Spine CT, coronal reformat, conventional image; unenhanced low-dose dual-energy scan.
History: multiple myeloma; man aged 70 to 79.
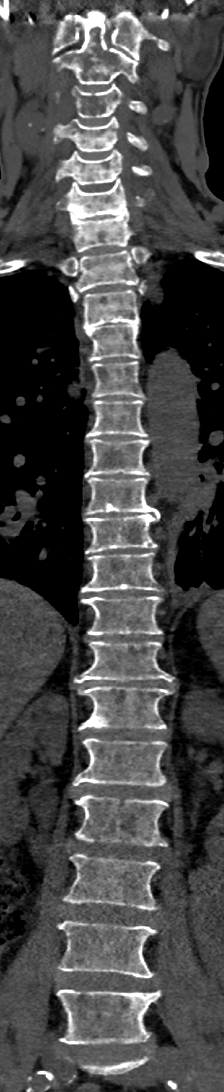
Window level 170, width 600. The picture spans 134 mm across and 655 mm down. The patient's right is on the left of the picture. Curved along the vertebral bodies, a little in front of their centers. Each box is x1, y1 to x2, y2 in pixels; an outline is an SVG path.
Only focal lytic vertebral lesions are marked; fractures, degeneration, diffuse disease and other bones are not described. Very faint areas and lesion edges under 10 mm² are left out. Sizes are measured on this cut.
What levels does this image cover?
Levels shown: C1 to L5.
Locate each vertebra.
C1: x1=54 y1=12 x2=167 y2=58
C2: x1=54 y1=19 x2=136 y2=83
C3: x1=72 y1=85 x2=146 y2=117
C4: x1=53 y1=118 x2=146 y2=151
C5: x1=55 y1=150 x2=151 y2=184
C6: x1=56 y1=179 x2=152 y2=217
C7: x1=71 y1=209 x2=130 y2=251
T1: x1=76 y1=251 x2=138 y2=291
T2: x1=84 y1=290 x2=139 y2=328
T3: x1=87 y1=325 x2=139 y2=360
T4: x1=92 y1=362 x2=143 y2=396
T5: x1=88 y1=401 x2=146 y2=436
T6: x1=86 y1=439 x2=148 y2=475
T7: x1=87 y1=478 x2=157 y2=513
T8: x1=86 y1=514 x2=159 y2=552
T9: x1=82 y1=554 x2=159 y2=591
T10: x1=82 y1=597 x2=161 y2=633
T11: x1=74 y1=642 x2=173 y2=682
T12: x1=79 y1=687 x2=172 y2=729
L1: x1=73 y1=739 x2=166 y2=785
L2: x1=76 y1=796 x2=167 y2=846
L3: x1=64 y1=854 x2=159 y2=908
L4: x1=58 y1=922 x2=155 y2=976
L5: x1=56 y1=990 x2=160 y2=1043
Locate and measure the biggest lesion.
2.2 x 1.0 cm focal osteolytic lesion, in 3 parts (size of the first), outline M97 40H99V45L103 51L113 53L118 57L119 63L117 66V70H113V66H106L101 60H99L97 55L94 53L92 47L96 45L95 41Z, x1=82 y1=55 x2=94 y2=80 and x1=90 y1=73 x2=100 y2=79.
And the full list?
- 2.2 x 1.0 cm focal osteolytic lesion, in 3 parts (size of the first), outline M97 40H99V45L103 51L113 53L118 57L119 63L117 66V70H113V66H106L101 60H99L97 55L94 53L92 47L96 45L95 41Z, x1=82 y1=55 x2=94 y2=80 and x1=90 y1=73 x2=100 y2=79.
- 2.1 x 1.2 cm focal osteolytic lesion, at x1=76 y1=94 x2=106 y2=115.
- 0.5 x 0.5 cm focal osteolytic lesion, at x1=102 y1=161 x2=109 y2=168.
- 0.5 x 0.4 cm focal osteolytic lesion, at x1=105 y1=196 x2=111 y2=202.
- 0.5 x 0.3 cm focal osteolytic lesion, at x1=100 y1=297 x2=106 y2=302.
- 0.4 x 0.3 cm focal osteolytic lesion, at x1=124 y1=333 x2=130 y2=338.
- 0.9 x 0.6 cm focal osteolytic lesion, at x1=98 y1=368 x2=109 y2=381.
- 0.5 x 0.3 cm focal osteolytic lesion, at x1=125 y1=366 x2=130 y2=373.
- 1.6 x 1.1 cm focal osteolytic lesion, at x1=102 y1=449 x2=126 y2=467.
- 0.6 x 0.3 cm focal osteolytic lesion, at x1=126 y1=490 x2=131 y2=498.
- 1.4 x 1.0 cm focal osteolytic lesion, at x1=124 y1=524 x2=141 y2=543.
- 0.8 x 0.5 cm focal osteolytic lesion, at x1=111 y1=559 x2=119 y2=571.
- 1.2 x 0.6 cm focal osteolytic lesion, at x1=128 y1=646 x2=146 y2=656.
- 0.9 x 0.6 cm focal osteolytic lesion, at x1=115 y1=690 x2=125 y2=704.
- 0.8 x 0.5 cm focal osteolytic lesion, at x1=77 y1=994 x2=89 y2=1001.